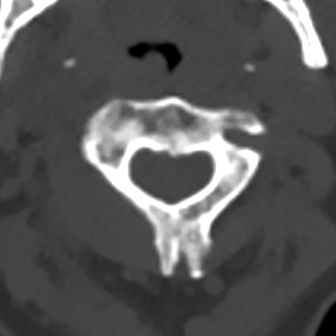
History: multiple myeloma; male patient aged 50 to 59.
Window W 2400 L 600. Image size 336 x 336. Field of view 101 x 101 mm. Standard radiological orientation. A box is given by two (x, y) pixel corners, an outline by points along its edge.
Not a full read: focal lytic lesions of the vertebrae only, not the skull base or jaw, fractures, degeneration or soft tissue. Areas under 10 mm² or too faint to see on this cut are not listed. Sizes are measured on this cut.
Axial CT of the spine, zoomed in, virtual monoenergetic reconstruction at 40 keV; unenhanced low-dose dual-energy scan.
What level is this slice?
This is C2.
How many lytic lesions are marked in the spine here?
One lytic lesion.
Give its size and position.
15 x 7 mm lytic lesion, in 2 parts (size of the first), outline (124, 106) (138, 112) (151, 113) (162, 109) (168, 122) (164, 124) (158, 118) (158, 129) (147, 130) (138, 115) (122, 114) and (177, 109)-(193, 127).